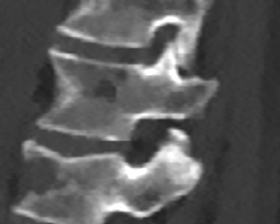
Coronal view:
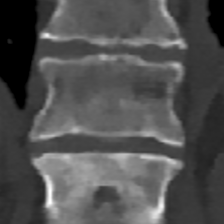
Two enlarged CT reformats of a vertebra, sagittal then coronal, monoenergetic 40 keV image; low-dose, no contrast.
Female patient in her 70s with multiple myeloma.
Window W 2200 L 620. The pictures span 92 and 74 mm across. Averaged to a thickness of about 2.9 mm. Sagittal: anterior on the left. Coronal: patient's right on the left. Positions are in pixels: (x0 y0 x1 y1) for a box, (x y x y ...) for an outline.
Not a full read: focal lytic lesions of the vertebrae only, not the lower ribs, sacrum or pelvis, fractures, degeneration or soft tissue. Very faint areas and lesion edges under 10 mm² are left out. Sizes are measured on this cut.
Region: thoracic and lumbar spine.
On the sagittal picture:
| Label | Size on this cut | Position |
|---|---|---|
| focal osteolytic lesion | partly shown | (143 0 164 14) |
| focal osteolytic lesion | 8 mm | (92 80 115 102) |
| focal osteolytic lesion | 14 mm | outline (35 157 49 159 56 169 56 180 61 182 66 179 68 181 65 186 56 188 51 184 43 192 37 192 36 188 40 183 39 174 30 163) |
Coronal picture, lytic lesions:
| Label | Size on this cut | Position |
|---|---|---|
| focal osteolytic lesion | 12 mm | (132 80 166 98) |
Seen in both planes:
The lesion at (92 80 115 102) (sagittal) is the one at (132 80 166 98) (coronal): 8 mm front to back, 11 mm side to side, 7 mm tall.